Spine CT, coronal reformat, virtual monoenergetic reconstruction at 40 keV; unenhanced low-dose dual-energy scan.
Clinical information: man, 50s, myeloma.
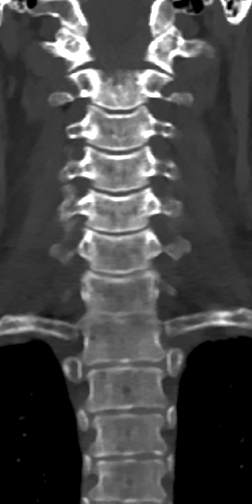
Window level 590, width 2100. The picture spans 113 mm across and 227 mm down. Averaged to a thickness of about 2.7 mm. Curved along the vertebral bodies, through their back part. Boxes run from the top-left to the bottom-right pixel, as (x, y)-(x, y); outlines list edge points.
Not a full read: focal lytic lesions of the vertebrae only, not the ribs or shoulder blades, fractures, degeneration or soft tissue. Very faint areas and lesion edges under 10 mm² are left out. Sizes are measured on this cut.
Levels shown: C1 to T4.
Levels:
C1: (41, 27)-(210, 72)
C2: (49, 68)-(191, 108)
C3: (66, 105)-(176, 150)
C4: (60, 146)-(178, 191)
C5: (58, 187)-(182, 231)
C6: (51, 227)-(190, 273)
C7: (80, 271)-(172, 316)
T1: (82, 315)-(164, 364)
T2: (86, 366)-(166, 412)
T3: (91, 414)-(166, 455)
T4: (90, 460)-(166, 502)
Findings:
5 x 2 mm osteolytic lesion, at (132, 319)-(143, 324).
In all, one osteolytic lesion on this image.